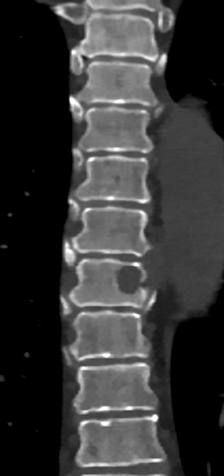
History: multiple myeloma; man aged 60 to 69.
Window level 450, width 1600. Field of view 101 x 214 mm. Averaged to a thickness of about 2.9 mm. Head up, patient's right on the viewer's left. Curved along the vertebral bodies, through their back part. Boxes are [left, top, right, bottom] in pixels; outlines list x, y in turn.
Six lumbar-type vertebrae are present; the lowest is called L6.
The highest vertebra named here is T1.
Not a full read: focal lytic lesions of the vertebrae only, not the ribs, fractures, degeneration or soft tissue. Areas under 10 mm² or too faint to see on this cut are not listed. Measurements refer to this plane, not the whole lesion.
Coronal reconstruction of a spine CT, 40 keV virtual monoenergetic image; low-dose technique without contrast.
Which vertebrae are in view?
The image shows T1 to T10.
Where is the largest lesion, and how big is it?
13 by 11 mm osteolytic lesion, at [116, 266, 140, 293].